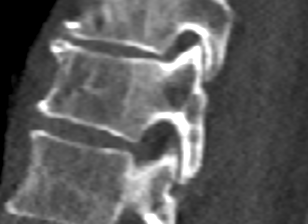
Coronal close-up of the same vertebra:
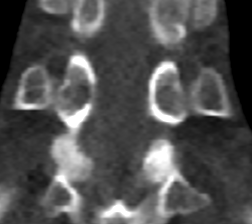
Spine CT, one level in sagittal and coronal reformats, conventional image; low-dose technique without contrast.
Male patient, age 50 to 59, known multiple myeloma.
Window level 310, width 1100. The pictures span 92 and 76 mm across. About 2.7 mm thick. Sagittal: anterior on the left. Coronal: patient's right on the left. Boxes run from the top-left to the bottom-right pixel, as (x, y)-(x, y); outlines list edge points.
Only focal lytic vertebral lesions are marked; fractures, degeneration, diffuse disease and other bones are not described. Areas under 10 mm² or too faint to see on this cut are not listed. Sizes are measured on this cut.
Thoracic spine.
Centered on T11. Also in view: T10 and T12.
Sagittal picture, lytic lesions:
13 x 5 mm osteolytic lesion, outline (79, 56) (85, 58) (80, 65) (86, 72) (83, 83) (79, 90) (73, 89) (64, 95) (62, 87) (71, 77) (75, 59).
7 x 6 mm osteolytic lesion, at (166, 86)-(186, 105).
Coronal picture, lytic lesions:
- 6 x 5 mm osteolytic lesion, at (74, 84)-(90, 103).
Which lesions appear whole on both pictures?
The lesion at (166, 86)-(186, 105) (sagittal) is the one at (74, 84)-(90, 103) (coronal): 6 mm front to back, 5 mm side to side, 6 mm tall.